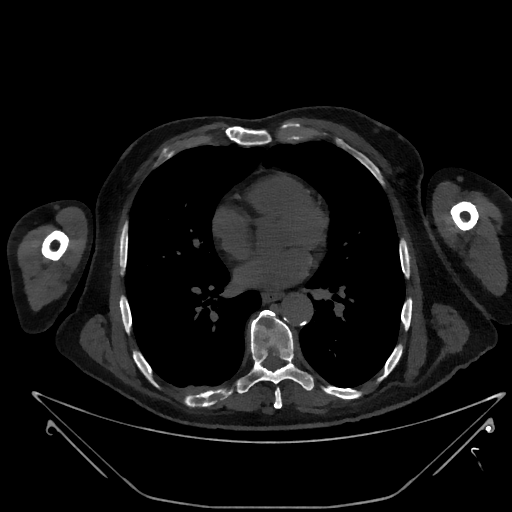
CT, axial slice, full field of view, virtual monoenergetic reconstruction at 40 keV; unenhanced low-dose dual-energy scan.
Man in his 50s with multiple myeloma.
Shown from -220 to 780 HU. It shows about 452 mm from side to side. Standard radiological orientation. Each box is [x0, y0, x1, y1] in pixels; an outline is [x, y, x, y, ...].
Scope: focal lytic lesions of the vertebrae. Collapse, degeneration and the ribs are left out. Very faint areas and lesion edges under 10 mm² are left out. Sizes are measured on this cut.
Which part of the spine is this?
Region: thoracic spine.
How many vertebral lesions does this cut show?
One osteolytic lesion.
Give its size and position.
Osteolytic lesion, 1.6 x 1.0 cm, at [257, 317, 274, 328].